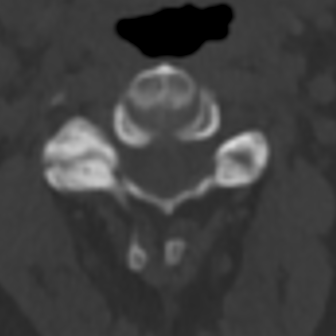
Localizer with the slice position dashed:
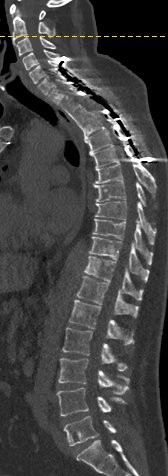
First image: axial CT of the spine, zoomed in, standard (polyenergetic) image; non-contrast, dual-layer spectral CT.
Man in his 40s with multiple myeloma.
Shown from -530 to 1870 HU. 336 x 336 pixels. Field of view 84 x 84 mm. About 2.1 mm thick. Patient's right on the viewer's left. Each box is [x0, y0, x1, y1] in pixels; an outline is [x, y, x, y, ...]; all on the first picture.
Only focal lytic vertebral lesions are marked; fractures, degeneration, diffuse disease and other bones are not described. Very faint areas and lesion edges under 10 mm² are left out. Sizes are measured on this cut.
Levels in the slice: C2 and C3.
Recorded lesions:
No lytic lesion was outlined on this cut.